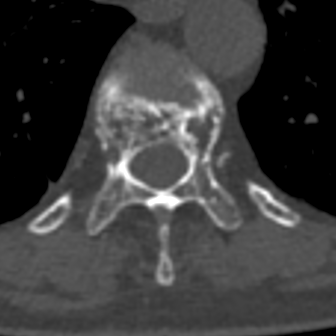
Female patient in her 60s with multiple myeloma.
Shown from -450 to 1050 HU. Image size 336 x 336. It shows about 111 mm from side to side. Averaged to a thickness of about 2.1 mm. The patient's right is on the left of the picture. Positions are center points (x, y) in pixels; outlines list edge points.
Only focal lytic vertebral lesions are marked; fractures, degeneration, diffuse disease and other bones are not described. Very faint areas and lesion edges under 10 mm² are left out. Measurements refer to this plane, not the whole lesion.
Axial CT of the spine, zoomed in, conventional image; low-dose technique without contrast.
Thoracic spine.
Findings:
[{"label": "osteolytic lesion", "size": "11 x 8 mm", "location": "in 2 parts (size of the first), outline (207, 117) (212, 123) (212, 128) (208, 132) (207, 144) (200, 148) (198, 138) (187, 127) (192, 120) (202, 123) and center (120, 129)"}]